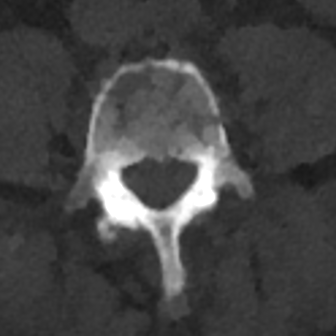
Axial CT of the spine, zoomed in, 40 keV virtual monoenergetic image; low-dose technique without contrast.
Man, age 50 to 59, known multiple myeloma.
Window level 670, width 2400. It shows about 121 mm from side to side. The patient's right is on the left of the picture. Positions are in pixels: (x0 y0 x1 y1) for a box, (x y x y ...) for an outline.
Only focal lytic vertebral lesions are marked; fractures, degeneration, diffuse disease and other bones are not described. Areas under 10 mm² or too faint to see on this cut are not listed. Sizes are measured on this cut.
Region: lumbar spine.
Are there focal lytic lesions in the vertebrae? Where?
24 x 13 mm focal lytic lesion, outline (147 68 151 69 148 76 154 88 152 91 146 88 138 88 129 96 131 101 124 106 124 112 129 120 125 126 118 126 121 123 119 109 114 106 116 98 109 96 109 90 116 85 120 76 126 73 144 73). Focal lytic lesion, 7 x 4 mm, at (174 73 186 91).
Total: two focal lytic lesions. Largest: 24 x 13 mm.